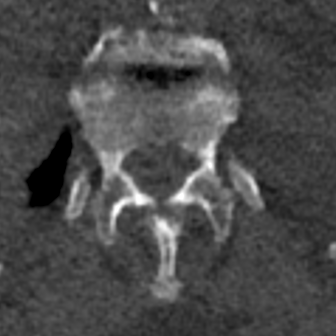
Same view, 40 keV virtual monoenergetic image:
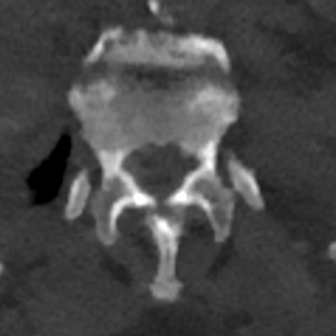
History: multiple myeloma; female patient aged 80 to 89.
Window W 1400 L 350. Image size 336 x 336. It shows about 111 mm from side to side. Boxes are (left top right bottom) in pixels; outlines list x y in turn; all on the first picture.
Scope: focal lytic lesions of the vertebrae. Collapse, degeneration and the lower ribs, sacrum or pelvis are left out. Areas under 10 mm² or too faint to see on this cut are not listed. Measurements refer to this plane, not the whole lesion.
First image: transverse CT image centered on the spine, standard (polyenergetic) image; low-dose, no contrast.
Thoracic and lumbar spine.
Findings:
No lytic lesion was outlined on this cut.